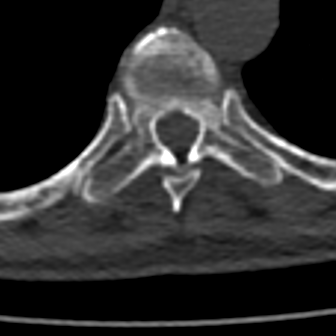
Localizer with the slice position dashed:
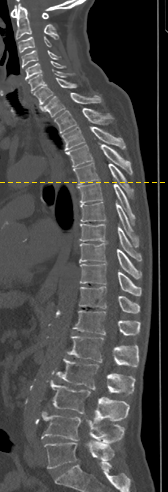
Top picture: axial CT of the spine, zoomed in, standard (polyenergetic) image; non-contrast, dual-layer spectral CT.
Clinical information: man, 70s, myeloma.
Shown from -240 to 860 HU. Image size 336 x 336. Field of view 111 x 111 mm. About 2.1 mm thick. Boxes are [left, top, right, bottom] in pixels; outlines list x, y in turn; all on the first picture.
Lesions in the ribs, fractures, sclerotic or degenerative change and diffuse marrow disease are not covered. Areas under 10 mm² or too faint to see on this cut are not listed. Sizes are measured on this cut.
The slice cuts parts of T5 and T6.
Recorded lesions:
No lytic lesion is recorded on this cut.